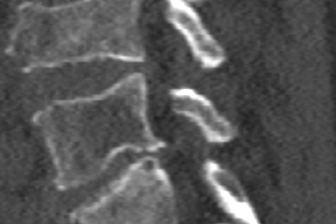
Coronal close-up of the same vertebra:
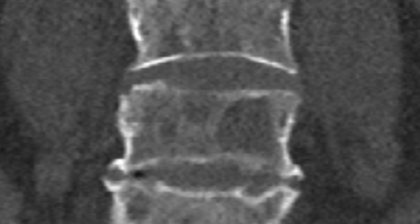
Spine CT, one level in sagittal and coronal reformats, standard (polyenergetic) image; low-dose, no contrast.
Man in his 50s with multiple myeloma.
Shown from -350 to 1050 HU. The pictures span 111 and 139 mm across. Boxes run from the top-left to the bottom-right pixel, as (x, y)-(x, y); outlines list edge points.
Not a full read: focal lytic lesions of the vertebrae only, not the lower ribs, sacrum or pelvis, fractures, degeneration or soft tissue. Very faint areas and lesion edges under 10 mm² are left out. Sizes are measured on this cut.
Region: lumbar spine.
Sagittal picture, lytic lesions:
Lytic lesion, 17 by 10 mm, outline (37, 13) (48, 13) (51, 16) (55, 37) (48, 45) (40, 46) (37, 34) (31, 37) (26, 36) (24, 45) (29, 51) (29, 57) (20, 57) (14, 49) (17, 35) (36, 22); mean about 80 HU.
Lytic lesion, 23 by 19 mm, outline (108, 98) (120, 98) (130, 106) (130, 114) (141, 124) (145, 142) (121, 141) (104, 156) (98, 157) (95, 149) (81, 134) (81, 119) (84, 108); mean about 50 HU.
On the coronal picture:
- Lytic lesion, 15 by 8 mm, seen as 2 separate areas, of which the first was measured, outline (214, 30) (226, 33) (228, 45) (235, 35) (238, 39) (237, 47) (233, 49) (231, 46) (226, 51) (214, 51) (210, 55) (206, 51) (197, 50) (194, 38) and outline (174, 24) (179, 26) (177, 32) (184, 50) (162, 56) (160, 39) (163, 33); mean about 100 HU.
- Lytic lesion, 6 by 5 mm, at (160, 120)-(176, 136).
- Lytic lesion, 10 by 7 mm, outline (188, 95) (191, 102) (204, 105) (209, 110) (209, 114) (203, 121) (194, 122) (186, 116) (185, 112) (188, 110) (186, 96); mean about 50 HU.
- Lytic lesion, 22 by 19 mm, outline (259, 97) (265, 101) (263, 108) (268, 112) (271, 123) (271, 153) (267, 150) (222, 150) (214, 134) (219, 130) (225, 110) (234, 101); mean about 50 HU.
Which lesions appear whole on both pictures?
The lesion at (81, 98)-(145, 157) (sagittal) is the one at (214, 97)-(271, 153) (coronal): 21 mm front to back, 19 mm side to side, 20 mm tall.